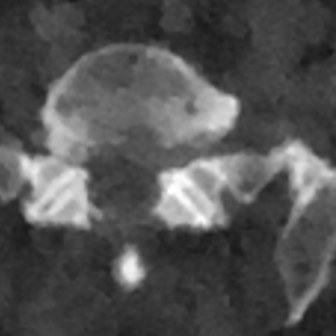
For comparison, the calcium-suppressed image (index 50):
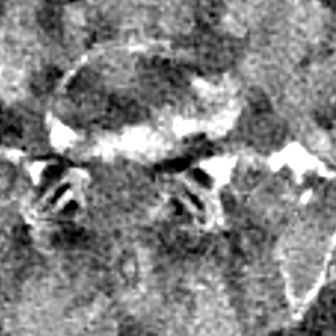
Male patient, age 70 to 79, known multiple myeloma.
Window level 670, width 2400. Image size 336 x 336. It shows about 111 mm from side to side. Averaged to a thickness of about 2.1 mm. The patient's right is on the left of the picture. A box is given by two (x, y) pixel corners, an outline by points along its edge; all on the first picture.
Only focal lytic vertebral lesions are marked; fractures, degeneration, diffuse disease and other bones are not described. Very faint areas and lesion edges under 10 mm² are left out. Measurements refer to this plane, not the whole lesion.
Top picture: transverse CT image centered on the spine, 40 keV virtual monoenergetic image; low-dose, no contrast.
Region: lumbar spine.
The vertebra's cross-section is at (40, 43)-(237, 282).
Lesions:
No lytic lesion is recorded on this cut.